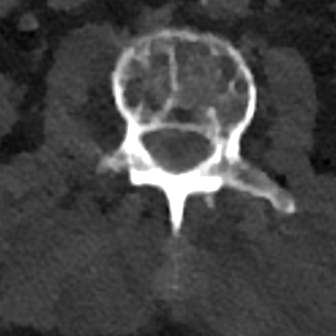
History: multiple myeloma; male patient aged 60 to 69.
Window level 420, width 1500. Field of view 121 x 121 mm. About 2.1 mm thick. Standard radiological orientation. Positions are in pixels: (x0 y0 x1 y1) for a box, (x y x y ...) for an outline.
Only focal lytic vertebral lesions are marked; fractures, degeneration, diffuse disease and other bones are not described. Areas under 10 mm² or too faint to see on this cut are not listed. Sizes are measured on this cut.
Spine CT, axial close-up, virtual monoenergetic reconstruction at 40 keV; non-contrast, dual-layer spectral CT.
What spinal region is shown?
Region: lumbar spine.
The vertebra's cross-section is at (102 31 293 228).
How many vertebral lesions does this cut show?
Two focal osteolytic lesions.
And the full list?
Focal osteolytic lesion, 13 x 7 mm, seen as 2 separate areas, of which the first was measured, outline (143 73 144 77 140 84 141 97 135 106 130 106 123 93 126 84 135 77 140 77) and (145 91 160 110).
Focal osteolytic lesion, 16 x 12 mm, seen as 6 separate areas, of which the first was measured, outline (176 40 179 42 200 42 209 48 208 54 193 54 188 58 183 69 185 74 180 79 178 78 178 64 175 59), outline (241 96 247 100 244 113 235 122 225 124 218 112 218 107 227 107 233 99), outline (220 55 228 56 236 67 233 78 226 83 222 92 218 90 221 70 216 65 216 59), outline (173 107 181 107 186 110 194 107 196 110 195 121 179 122 168 119 167 116), (150 53 168 68) and (235 80 247 92).